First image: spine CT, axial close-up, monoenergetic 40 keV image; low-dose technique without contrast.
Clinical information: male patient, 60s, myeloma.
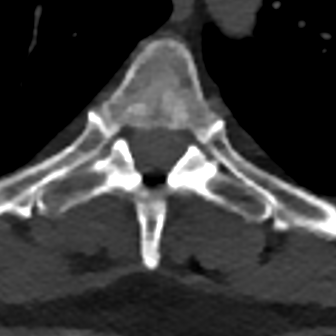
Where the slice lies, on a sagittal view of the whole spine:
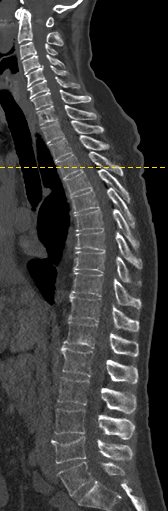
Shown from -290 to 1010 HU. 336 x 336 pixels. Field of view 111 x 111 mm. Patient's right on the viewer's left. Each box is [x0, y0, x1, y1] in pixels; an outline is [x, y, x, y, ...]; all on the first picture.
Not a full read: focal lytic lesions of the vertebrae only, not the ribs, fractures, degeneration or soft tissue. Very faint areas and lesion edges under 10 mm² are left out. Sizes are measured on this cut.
The slice cuts parts of T4 and T5.
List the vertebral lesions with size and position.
Focal lytic lesion, 5 x 3 mm, at [180, 75, 190, 88].
Summary: one focal lytic lesion.